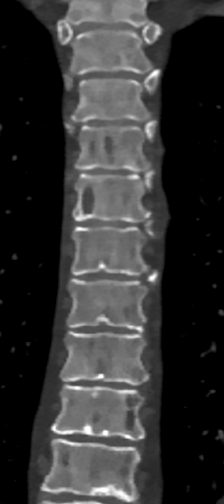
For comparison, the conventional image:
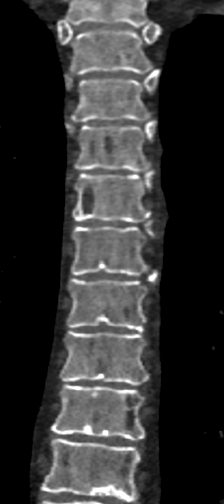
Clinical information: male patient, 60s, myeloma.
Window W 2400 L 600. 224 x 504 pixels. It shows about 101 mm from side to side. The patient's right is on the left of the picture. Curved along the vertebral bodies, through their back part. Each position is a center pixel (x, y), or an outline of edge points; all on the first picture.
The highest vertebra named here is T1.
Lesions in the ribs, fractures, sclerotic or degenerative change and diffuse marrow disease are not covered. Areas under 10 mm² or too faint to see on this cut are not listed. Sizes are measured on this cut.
First image: spine CT, coronal reformat, 40 keV virtual monoenergetic image; low-dose technique without contrast.
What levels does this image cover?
The image shows T1 to T10.
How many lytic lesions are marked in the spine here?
Five osteolytic lesions.
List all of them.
Osteolytic lesion, 5 x 2 mm, at center (92, 146).
Osteolytic lesion, 8 x 4 mm, at center (107, 144).
Osteolytic lesion, 12 x 6 mm, at center (88, 200).
Osteolytic lesion, 7 x 5 mm, at center (129, 311).
Osteolytic lesion, 9 x 4 mm, seen as 2 separate areas, of which the first was measured, center (130, 420) and center (133, 401).